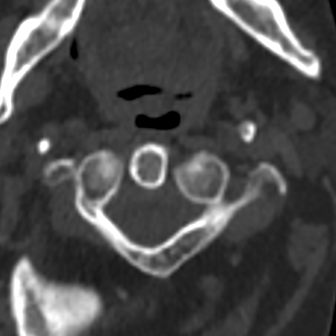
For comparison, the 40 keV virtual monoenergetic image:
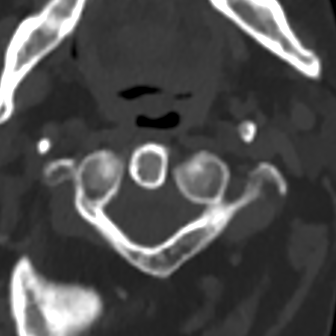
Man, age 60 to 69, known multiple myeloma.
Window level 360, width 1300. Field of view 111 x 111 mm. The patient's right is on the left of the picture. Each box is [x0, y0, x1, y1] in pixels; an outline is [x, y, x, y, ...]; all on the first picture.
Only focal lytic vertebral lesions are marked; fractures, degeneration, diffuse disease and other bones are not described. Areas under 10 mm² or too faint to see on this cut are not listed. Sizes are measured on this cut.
Top picture: axial CT of the spine, zoomed in, standard (polyenergetic) image; unenhanced low-dose dual-energy scan.
Levels in the slice: C1 and C2.
Lesions:
No lytic lesion is recorded on this cut.